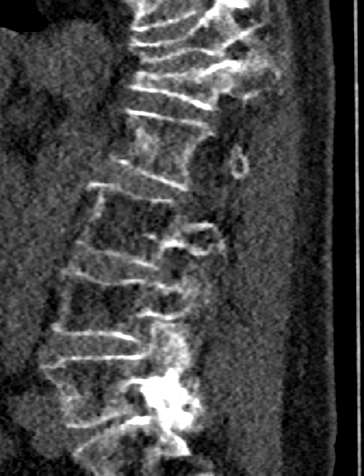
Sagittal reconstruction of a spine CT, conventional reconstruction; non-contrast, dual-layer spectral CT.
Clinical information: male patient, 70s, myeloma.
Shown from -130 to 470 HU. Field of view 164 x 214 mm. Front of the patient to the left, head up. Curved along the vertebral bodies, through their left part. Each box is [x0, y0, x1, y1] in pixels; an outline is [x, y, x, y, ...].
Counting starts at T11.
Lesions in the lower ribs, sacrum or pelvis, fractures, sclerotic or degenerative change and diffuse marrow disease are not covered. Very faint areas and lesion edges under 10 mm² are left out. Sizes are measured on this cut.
Vertebrae in view: T11 to L5.
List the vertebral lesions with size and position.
| Finding | Size | Location |
|---|---|---|
| focal lytic lesion | 1.4 x 0.9 cm | [191, 27, 218, 47] |
| focal lytic lesion | 1.3 x 0.6 cm | [184, 81, 209, 97] |
| focal lytic lesion | 1.5 x 0.6 cm | seen as 2 separate areas, of which the first was measured, [160, 123, 192, 135] and [162, 143, 174, 154] |
| focal lytic lesion | 3.9 x 2.3 cm | outline [114, 195, 131, 202, 147, 203, 149, 211, 155, 208, 160, 215, 169, 210, 172, 214, 162, 237, 159, 238, 155, 232, 135, 232, 122, 239, 120, 245, 98, 245, 91, 242, 91, 229, 108, 218, 106, 199] |
| focal lytic lesion | 1.3 x 0.6 cm | [71, 285, 83, 313] |
| focal lytic lesion | 2.1 x 1.5 cm | [102, 284, 138, 323] |
| focal lytic lesion | 0.5 x 0.3 cm | [160, 299, 166, 310] |
| focal lytic lesion | 1.6 x 0.8 cm | seen as 2 separate areas, of which the first was measured, outline [93, 364, 104, 364, 106, 368, 105, 372, 98, 381, 90, 381, 89, 380, 93, 375, 90, 373, 78, 387, 74, 375, 81, 374, 83, 368, 87, 369] and [95, 388, 101, 401] |